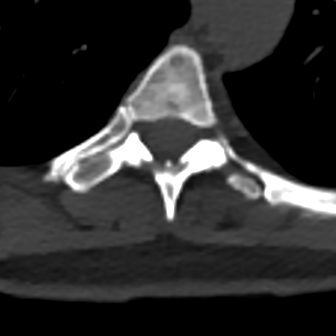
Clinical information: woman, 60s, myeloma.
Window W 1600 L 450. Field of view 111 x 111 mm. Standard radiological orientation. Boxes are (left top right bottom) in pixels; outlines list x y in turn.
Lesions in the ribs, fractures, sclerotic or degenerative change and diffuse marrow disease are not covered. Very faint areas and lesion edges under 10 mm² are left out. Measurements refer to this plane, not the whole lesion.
Spine CT, axial close-up, monoenergetic 40 keV image; non-contrast, dual-layer spectral CT.
The slice lies in the thoracic spine.
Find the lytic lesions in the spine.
No lytic lesion was outlined on this cut.